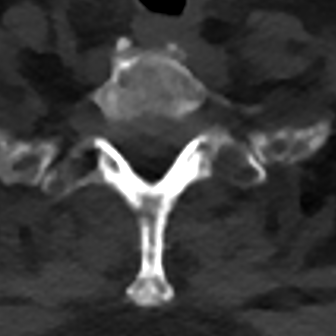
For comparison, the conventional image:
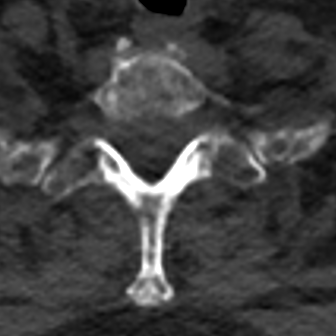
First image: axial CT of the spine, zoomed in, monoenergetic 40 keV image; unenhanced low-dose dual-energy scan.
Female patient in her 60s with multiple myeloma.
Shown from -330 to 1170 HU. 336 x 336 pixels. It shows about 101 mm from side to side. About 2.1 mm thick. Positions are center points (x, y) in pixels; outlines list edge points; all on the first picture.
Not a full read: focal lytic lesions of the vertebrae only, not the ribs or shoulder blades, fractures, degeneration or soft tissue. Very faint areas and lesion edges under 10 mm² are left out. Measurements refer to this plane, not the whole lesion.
The slice lies in the cervical and thoracic spine.
The slice cuts parts of C7 and T1.
Spine lesions on this image:
Osteolytic lesion, 4 mm, at center (166, 97).
Osteolytic lesion, 5 mm, at center (88, 162).